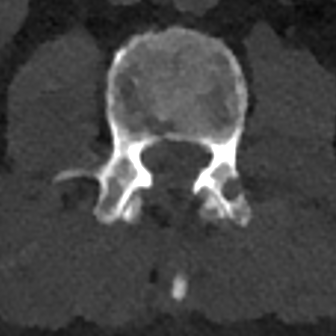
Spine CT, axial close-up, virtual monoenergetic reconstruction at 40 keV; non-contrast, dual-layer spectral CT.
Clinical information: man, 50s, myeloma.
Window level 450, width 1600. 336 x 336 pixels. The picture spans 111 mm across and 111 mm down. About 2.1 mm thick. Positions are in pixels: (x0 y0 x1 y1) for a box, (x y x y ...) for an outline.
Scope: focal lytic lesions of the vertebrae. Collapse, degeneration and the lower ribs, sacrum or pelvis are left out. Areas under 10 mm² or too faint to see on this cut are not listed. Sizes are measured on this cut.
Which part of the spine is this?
Lumbar spine.
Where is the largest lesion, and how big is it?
Osteolytic lesion, 16 by 6 mm, at (120 65 140 113).
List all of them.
- Osteolytic lesion, 16 by 6 mm, at (120 65 140 113).
- Osteolytic lesion, 12 by 6 mm, at (141 115 175 134).
- Osteolytic lesion, 4 by 3 mm, at (225 184 234 196).